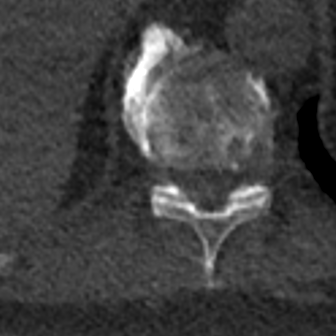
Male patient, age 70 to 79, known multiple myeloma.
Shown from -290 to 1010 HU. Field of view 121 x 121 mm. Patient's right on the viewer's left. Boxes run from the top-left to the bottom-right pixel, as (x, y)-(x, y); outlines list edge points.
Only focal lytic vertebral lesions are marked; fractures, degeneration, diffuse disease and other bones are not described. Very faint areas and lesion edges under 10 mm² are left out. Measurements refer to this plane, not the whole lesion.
Spine CT, axial close-up, conventional image; unenhanced low-dose dual-energy scan.
The slice lies in the thoracic spine.
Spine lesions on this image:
[{"label": "focal lytic lesion", "size": "15 by 12 mm", "location": "(227, 138)-(267, 171)"}]